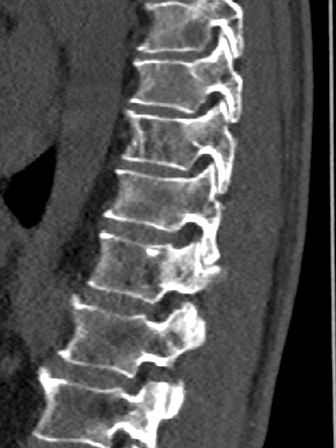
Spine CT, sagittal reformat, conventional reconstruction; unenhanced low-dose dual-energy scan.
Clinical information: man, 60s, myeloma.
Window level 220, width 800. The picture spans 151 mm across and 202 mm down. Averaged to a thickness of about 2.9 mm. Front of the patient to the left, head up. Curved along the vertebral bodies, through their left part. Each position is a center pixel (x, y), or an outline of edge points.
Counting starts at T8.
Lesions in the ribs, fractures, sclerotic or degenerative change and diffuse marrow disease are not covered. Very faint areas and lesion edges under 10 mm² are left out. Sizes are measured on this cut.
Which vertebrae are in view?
Levels shown: T8 to L2.
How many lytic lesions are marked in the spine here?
Four focal osteolytic lesions.
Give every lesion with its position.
- 1.2 x 0.9 cm focal osteolytic lesion, outline (188, 23) (204, 24) (202, 29) (204, 36) (197, 46) (191, 46) (184, 38) (184, 31).
- 0.7 x 0.4 cm focal osteolytic lesion, at center (145, 126).
- 1.2 x 0.5 cm focal osteolytic lesion, at center (150, 277).
- 0.9 x 0.7 cm focal osteolytic lesion, at center (107, 408).